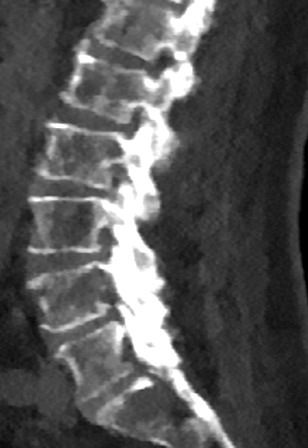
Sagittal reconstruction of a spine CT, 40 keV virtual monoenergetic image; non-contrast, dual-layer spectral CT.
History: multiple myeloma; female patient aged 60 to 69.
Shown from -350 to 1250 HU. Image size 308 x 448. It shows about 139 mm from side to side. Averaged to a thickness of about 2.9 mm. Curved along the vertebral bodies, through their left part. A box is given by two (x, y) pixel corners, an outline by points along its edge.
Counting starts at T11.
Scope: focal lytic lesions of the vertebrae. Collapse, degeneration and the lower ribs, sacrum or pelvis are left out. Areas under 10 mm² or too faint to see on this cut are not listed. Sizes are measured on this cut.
The image shows T11 to L5.
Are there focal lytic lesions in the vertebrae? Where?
[{"label": "osteolytic lesion", "size": "12 x 6 mm", "location": "(122, 12)-(139, 34)"},
{"label": "osteolytic lesion", "size": "17 x 9 mm", "location": "seen as 2 separate areas, of which the first was measured, outline (98, 68) (98, 74) (103, 79) (100, 90) (87, 101) (83, 101) (78, 97) (76, 90) (82, 82) (93, 79) and outline (119, 74) (128, 77) (129, 90) (133, 92) (135, 96) (133, 98) (119, 97) (116, 100) (118, 106) (110, 106) (110, 104) (116, 100) (110, 98) (108, 95) (113, 93) (116, 89) (118, 81) (117, 76)"},
{"label": "osteolytic lesion", "size": "32 x 16 mm", "location": "outline (76, 134) (83, 135) (93, 149) (97, 148) (102, 141) (113, 141) (120, 148) (120, 155) (100, 157) (93, 166) (88, 161) (80, 162) (71, 174) (67, 174) (62, 166) (75, 161) (73, 150) (65, 157) (66, 159) (59, 160) (54, 165) (51, 163) (54, 159) (63, 157) (58, 142) (60, 140) (72, 142) (73, 136)"},
{"label": "osteolytic lesion", "size": "26 x 21 mm", "location": "outline (62, 201) (91, 203) (90, 211) (94, 222) (89, 233) (79, 244) (63, 244) (60, 248) (54, 248) (54, 242) (49, 237) (54, 221) (45, 215) (53, 211) (54, 202)"},
{"label": "osteolytic lesion", "size": "30 x 16 mm", "location": "outline (95, 268) (102, 270) (105, 274) (105, 283) (100, 284) (97, 281) (94, 284) (96, 289) (93, 294) (93, 309) (88, 307) (82, 310) (73, 304) (57, 311) (50, 309) (51, 304) (59, 294) (65, 293) (78, 277) (84, 273) (89, 273)"},
{"label": "osteolytic lesion", "size": "12 x 6 mm", "location": "(71, 345)-(87, 369)"}]